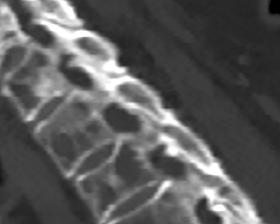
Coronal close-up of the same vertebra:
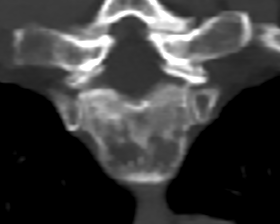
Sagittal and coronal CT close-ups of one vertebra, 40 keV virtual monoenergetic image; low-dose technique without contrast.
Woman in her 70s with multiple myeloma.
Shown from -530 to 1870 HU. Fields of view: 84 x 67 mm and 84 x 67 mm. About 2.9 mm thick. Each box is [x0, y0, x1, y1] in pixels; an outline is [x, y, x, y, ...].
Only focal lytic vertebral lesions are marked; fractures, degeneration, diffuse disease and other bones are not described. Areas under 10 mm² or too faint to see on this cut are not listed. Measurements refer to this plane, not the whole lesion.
Region: cervical and thoracic spine.
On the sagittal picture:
10 x 5 mm osteolytic lesion, outline [17, 82, 25, 84, 30, 90, 33, 96, 32, 106, 24, 107, 12, 91, 9, 84]. Osteolytic lesion, 4 x 3 mm, at [33, 53, 46, 66]. 11 x 8 mm osteolytic lesion, seen as 2 separate areas, of which the first was measured, outline [61, 133, 70, 136, 82, 133, 85, 136, 85, 147, 78, 150, 75, 157, 69, 161, 54, 151, 51, 136] and [86, 121, 100, 132]. 8 x 6 mm osteolytic lesion, outline [101, 183, 108, 185, 117, 195, 115, 200, 102, 210, 99, 207]. 12 x 8 mm osteolytic lesion, outline [123, 145, 130, 145, 134, 158, 141, 166, 137, 179, 128, 186, 116, 173, 116, 157]. Partly visible osteolytic lesion, at [125, 215, 154, 223].
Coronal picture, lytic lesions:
15 x 9 mm osteolytic lesion, seen as 2 separate areas, of which the first was measured, outline [107, 136, 111, 136, 119, 146, 126, 142, 135, 143, 140, 150, 137, 161, 145, 163, 146, 167, 139, 168, 132, 160, 119, 164, 116, 169, 109, 166, 108, 163, 114, 156, 108, 152, 105, 143] and outline [153, 134, 166, 142, 175, 141, 177, 154, 168, 167, 162, 164, 154, 168, 150, 166, 154, 157, 154, 146, 150, 139].